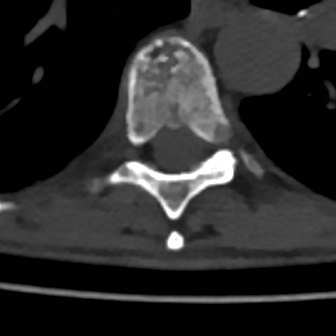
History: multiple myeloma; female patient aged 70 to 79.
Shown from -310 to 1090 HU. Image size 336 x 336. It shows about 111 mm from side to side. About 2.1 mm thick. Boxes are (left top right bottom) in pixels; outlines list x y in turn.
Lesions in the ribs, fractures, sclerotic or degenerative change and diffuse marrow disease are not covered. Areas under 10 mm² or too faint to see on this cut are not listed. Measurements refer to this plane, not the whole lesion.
Transverse CT image centered on the spine, 40 keV virtual monoenergetic image; non-contrast, dual-layer spectral CT.
The slice lies in the thoracic spine.
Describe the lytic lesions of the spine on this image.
| Label | Size on this cut | Position |
|---|---|---|
| focal osteolytic lesion | 14 x 9 mm | (151 43 177 82) |